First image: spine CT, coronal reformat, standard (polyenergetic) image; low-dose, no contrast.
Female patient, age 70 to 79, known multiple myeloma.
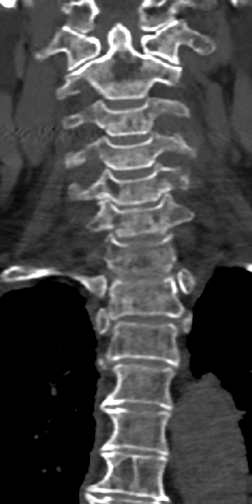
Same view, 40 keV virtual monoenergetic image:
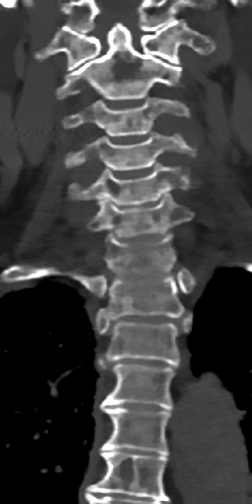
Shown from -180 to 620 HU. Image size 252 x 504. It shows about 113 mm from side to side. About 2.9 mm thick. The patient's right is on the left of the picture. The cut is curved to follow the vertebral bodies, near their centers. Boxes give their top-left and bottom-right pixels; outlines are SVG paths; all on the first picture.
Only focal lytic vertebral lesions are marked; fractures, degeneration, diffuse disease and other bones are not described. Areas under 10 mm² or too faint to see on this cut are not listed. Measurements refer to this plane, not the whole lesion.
The image shows C1 to T6.
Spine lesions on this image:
Lytic lesion, 20 mm, at x1=111 y1=55 x2=153 y2=81. 8 mm lytic lesion, at x1=107 y1=180 x2=119 y2=194. Lytic lesion, 4 mm, at x1=113 y1=216 x2=121 y2=223. Lytic lesion, 4 mm, at x1=152 y1=213 x2=159 y2=220. 7 mm lytic lesion, at x1=107 y1=241 x2=119 y2=252. 5 mm lytic lesion, at x1=116 y1=338 x2=123 y2=347. Lytic lesion, 9 mm, at x1=153 y1=374 x2=164 y2=392. Lytic lesion, 16 mm, seen as 2 separate areas, of which the first was measured, x1=111 y1=459 x2=134 y2=489 and x1=139 y1=466 x2=151 y2=486.
In all, eight lytic lesions on this image. The largest measures 20 mm.